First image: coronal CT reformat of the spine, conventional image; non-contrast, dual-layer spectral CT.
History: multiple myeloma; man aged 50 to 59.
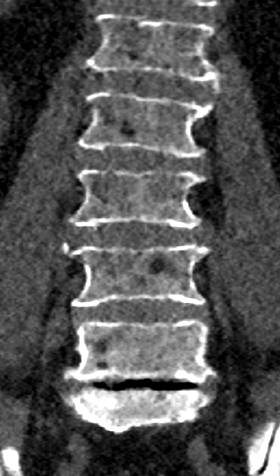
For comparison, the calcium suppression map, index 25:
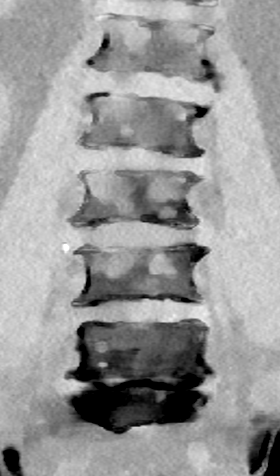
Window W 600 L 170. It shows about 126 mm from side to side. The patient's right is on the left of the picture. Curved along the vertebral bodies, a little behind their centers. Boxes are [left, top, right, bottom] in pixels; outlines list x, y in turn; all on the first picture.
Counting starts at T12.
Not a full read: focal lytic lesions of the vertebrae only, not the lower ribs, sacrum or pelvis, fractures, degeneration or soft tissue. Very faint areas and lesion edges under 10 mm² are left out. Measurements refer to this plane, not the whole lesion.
Levels shown: T12 to L5.
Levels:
T12: [185, 0, 217, 5]; L1: [86, 14, 217, 79]; L2: [80, 92, 211, 157]; L3: [69, 169, 202, 228]; L4: [62, 244, 208, 305]; L5: [64, 320, 213, 381]
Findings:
Lytic lesion, 7 mm, at [120, 122, 133, 136]. 15 mm lytic lesion, outline [107, 172, 113, 173, 118, 178, 115, 186, 107, 191, 109, 201, 103, 203, 95, 196, 90, 188, 90, 182, 87, 176, 91, 174, 105, 174]. Lytic lesion, 5 mm, at [107, 268, 115, 277]. Lytic lesion, 13 mm, outline [158, 253, 163, 255, 163, 259, 167, 264, 170, 264, 176, 269, 176, 273, 171, 277, 163, 271, 159, 273, 149, 273, 149, 267, 153, 260, 153, 256]. 6 mm lytic lesion, at [94, 340, 107, 352].
In all, five lytic lesions on this image. Largest: 15 mm.